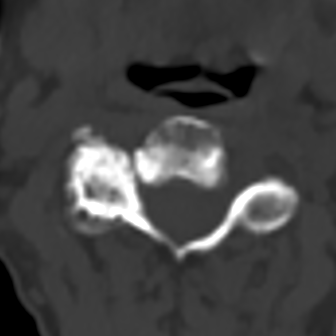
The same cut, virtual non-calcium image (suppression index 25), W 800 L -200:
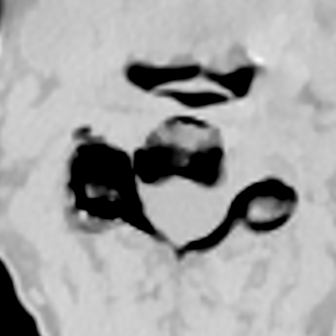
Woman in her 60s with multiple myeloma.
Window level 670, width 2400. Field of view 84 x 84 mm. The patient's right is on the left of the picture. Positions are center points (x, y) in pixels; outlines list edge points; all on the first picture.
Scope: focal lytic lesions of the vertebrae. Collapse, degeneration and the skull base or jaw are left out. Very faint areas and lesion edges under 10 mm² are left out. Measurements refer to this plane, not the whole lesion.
First image: spine CT, axial close-up, 40 keV virtual monoenergetic image; non-contrast, dual-layer spectral CT.
Cervical spine.
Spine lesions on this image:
No lytic lesion is recorded on this cut.